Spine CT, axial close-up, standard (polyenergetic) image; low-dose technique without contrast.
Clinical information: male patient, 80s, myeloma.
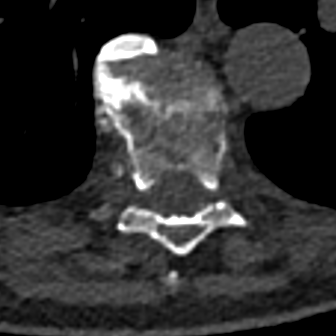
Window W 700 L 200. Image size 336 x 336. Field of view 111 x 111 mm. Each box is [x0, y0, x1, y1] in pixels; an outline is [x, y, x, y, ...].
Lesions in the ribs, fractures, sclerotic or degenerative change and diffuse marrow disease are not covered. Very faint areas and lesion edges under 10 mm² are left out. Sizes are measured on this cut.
Region: thoracic spine.
Levels in the slice: T7 and T8.
Spine lesions on this image:
| Finding | Size | Location |
|---|---|---|
| focal osteolytic lesion | 5 mm | [127, 108, 140, 122] |
| focal osteolytic lesion | 7 mm | [166, 150, 185, 164] |